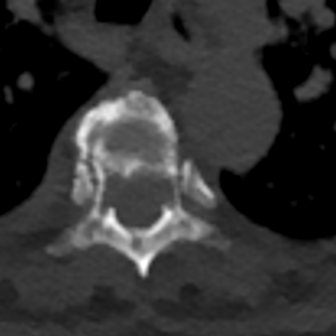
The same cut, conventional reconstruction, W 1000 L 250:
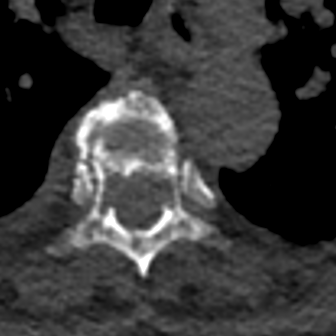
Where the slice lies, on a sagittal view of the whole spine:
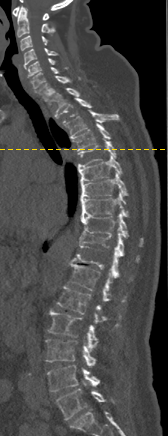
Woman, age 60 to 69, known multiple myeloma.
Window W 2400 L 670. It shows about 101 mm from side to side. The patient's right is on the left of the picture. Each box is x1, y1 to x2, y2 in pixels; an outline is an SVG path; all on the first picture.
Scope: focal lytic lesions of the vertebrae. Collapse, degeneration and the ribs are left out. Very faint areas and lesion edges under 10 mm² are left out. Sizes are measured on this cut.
First image: axial CT slice, enlarged on the vertebra, monoenergetic 40 keV image; low-dose technique without contrast.
The slice cuts parts of T4 and T5.
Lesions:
Osteolytic lesion, 22 x 9 mm, outline M112 175L124 182L133 179H166L173 189V196L169 200H163L156 191L123 185L114 200L106 204L103 202L106 180Z.
In all, one osteolytic lesion on this image.